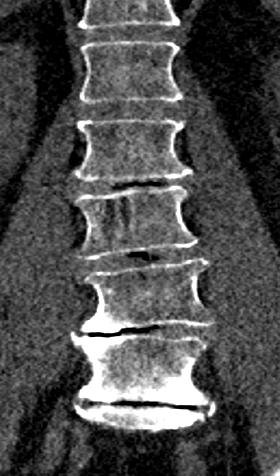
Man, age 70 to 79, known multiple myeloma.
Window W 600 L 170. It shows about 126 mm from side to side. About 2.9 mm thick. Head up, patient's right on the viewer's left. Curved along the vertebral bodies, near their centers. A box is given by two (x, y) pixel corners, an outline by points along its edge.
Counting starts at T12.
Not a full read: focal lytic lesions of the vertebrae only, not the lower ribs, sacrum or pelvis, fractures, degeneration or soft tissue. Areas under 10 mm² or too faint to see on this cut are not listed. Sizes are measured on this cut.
Coronal CT reformat of the spine, conventional image; low-dose technique without contrast.
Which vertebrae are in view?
Levels shown: T12 to L5.
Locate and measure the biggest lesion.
1.5 x 1.1 cm lytic lesion, outline (108, 199) (112, 199) (114, 201) (114, 207) (122, 209) (122, 213) (127, 217) (122, 217) (119, 212) (114, 217) (114, 224) (112, 227) (108, 231) (102, 231) (102, 220) (106, 215) (106, 200); attenuation near -10 HU.
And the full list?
- 0.5 x 0.4 cm lytic lesion, at (156, 130)-(164, 139).
- 1.5 x 1.1 cm lytic lesion, outline (108, 199) (112, 199) (114, 201) (114, 207) (122, 209) (122, 213) (127, 217) (122, 217) (119, 212) (114, 217) (114, 224) (112, 227) (108, 231) (102, 231) (102, 220) (106, 215) (106, 200); attenuation near -10 HU.